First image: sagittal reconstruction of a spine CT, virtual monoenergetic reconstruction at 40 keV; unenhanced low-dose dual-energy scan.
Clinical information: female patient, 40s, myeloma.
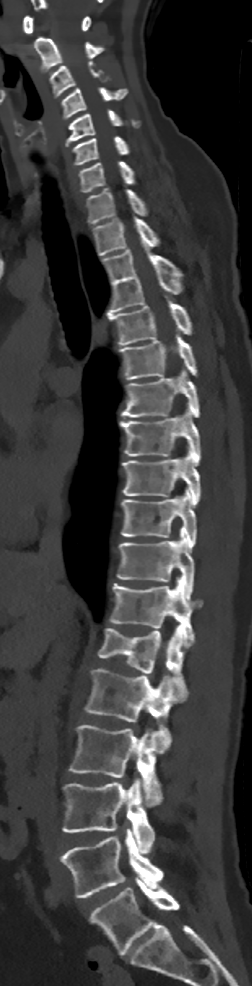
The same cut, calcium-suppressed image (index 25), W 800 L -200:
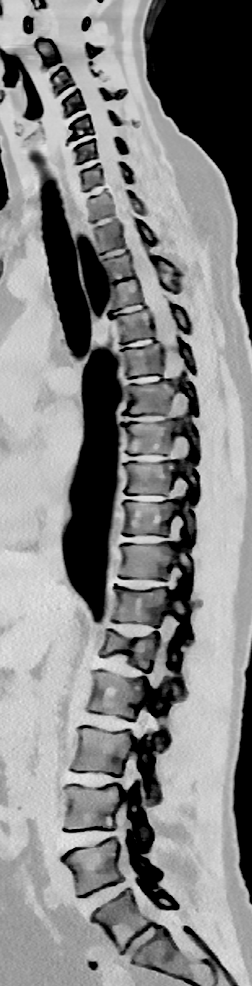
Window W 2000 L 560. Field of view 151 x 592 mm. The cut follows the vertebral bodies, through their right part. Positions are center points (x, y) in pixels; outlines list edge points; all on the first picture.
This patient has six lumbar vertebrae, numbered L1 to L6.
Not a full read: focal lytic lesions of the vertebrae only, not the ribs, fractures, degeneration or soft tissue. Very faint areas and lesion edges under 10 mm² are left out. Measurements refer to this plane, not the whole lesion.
Vertebrae in view: C1 to L6.
Spine lesions on this image:
Focal osteolytic lesion, 6 by 4 mm, at center (43, 48). Focal osteolytic lesion, 5 by 3 mm, at center (131, 287). 5 by 3 mm focal osteolytic lesion, at center (144, 316). Focal osteolytic lesion, 6 by 5 mm, at center (135, 446). 6 by 3 mm focal osteolytic lesion, at center (155, 447). 5 by 3 mm focal osteolytic lesion, at center (144, 482). Focal osteolytic lesion, 9 by 5 mm, at center (156, 518). 7 by 4 mm focal osteolytic lesion, at center (138, 602). 6 by 4 mm focal osteolytic lesion, at center (143, 665). 8 by 7 mm focal osteolytic lesion, in 2 parts (size of the first), center (109, 692) and center (108, 702). Focal osteolytic lesion, 7 by 4 mm, at center (87, 818). Focal osteolytic lesion, 8 by 3 mm, at center (108, 822).
Summary: twelve focal osteolytic lesions.